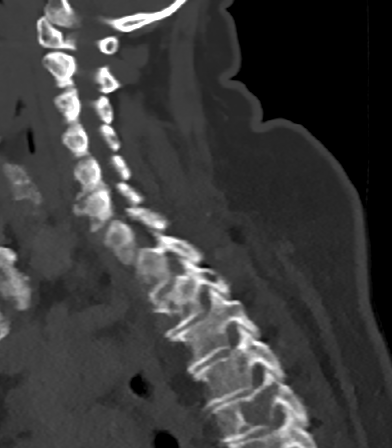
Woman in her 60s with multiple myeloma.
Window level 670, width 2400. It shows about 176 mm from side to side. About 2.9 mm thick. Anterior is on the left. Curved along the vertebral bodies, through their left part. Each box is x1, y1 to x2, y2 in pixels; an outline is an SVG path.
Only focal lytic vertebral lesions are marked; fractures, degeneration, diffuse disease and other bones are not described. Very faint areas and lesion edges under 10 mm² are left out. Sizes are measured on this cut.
Sagittal reconstruction of a spine CT, 40 keV virtual monoenergetic image; non-contrast, dual-layer spectral CT.
The image shows C1 to T6.
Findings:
7 x 4 mm lytic lesion, at x1=144 y1=278 x2=156 y2=290. 13 x 7 mm lytic lesion, at x1=163 y1=308 x2=188 y2=327. Lytic lesion, 16 x 13 mm, outline M261 394H268L269 396V411L266 416L267 422L251 425L246 422L241 410V404L244 402H253Z.
Summary: three lytic lesions. The largest measures 16 x 13 mm.